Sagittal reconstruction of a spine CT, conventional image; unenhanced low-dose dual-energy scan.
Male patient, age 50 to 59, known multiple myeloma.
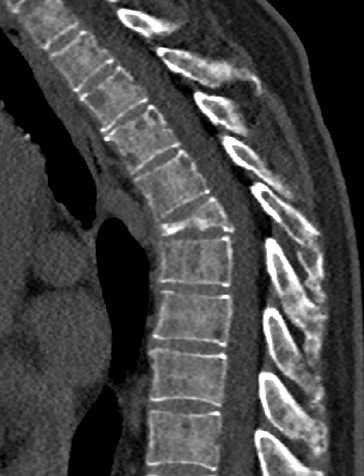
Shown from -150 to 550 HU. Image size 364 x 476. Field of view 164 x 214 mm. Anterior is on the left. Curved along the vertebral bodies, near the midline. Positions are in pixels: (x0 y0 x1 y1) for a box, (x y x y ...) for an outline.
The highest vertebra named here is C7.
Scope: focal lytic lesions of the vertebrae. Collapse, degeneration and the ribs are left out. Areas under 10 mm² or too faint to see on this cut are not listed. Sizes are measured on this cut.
The image shows C7 to T10.
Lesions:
Focal lytic lesion, 9 mm, at (87 89 107 108).
Focal lytic lesion, 6 mm, at (114 73 125 81).
Focal lytic lesion, 7 mm, at (124 153 138 166).
Focal lytic lesion, 5 mm, at (135 119 145 129).
Focal lytic lesion, 5 mm, at (181 158 190 167).
Focal lytic lesion, 12 mm, at (186 245 200 271).
Focal lytic lesion, 5 mm, at (213 328 223 338).